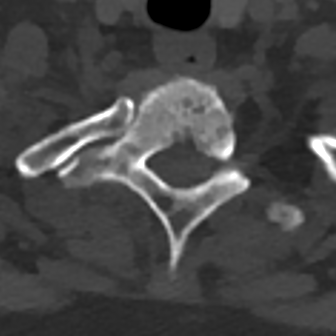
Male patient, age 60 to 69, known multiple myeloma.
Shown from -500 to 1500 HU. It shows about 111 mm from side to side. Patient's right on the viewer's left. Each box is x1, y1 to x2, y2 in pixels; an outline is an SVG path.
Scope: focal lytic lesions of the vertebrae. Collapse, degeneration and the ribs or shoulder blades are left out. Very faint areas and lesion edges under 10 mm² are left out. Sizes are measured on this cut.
Axial CT slice, enlarged on the vertebra, 40 keV virtual monoenergetic image; low-dose, no contrast.
Thoracic spine.
The vertebra's cross-section is at x1=59 y1=78 x2=249 y2=267.
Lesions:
Focal osteolytic lesion, 5 mm, at x1=156 y1=197 x2=169 y2=207.
Total: one focal osteolytic lesion.